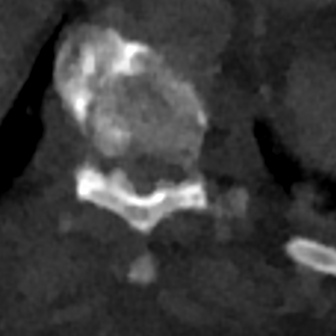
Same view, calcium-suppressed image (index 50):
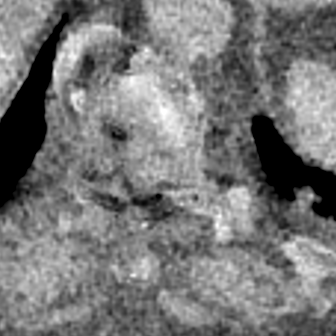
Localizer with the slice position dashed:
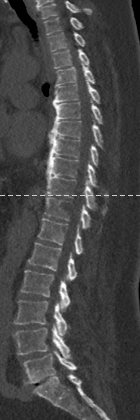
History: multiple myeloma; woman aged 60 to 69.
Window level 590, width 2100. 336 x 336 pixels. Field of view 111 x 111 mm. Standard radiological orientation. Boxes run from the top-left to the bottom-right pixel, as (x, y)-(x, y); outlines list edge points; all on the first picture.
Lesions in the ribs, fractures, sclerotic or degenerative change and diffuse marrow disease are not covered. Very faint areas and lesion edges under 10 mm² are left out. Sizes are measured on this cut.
Top picture: axial CT slice, enlarged on the vertebra, 40 keV virtual monoenergetic image; low-dose, no contrast.
The slice cuts parts of T9, T10 and T11.
Findings:
No lytic lesion is recorded on this cut.